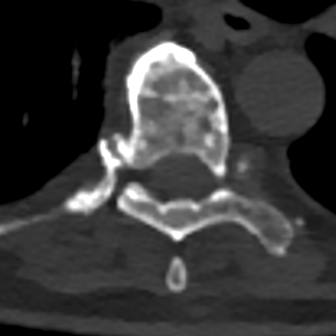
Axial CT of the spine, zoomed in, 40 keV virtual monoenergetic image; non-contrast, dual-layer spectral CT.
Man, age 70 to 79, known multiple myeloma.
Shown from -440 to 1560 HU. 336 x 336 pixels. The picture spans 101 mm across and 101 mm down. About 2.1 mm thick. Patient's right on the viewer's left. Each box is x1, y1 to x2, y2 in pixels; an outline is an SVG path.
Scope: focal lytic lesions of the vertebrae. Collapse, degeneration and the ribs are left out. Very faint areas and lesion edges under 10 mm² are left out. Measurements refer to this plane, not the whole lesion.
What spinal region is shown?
The slice lies in the thoracic spine.
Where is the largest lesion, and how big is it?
- 5 x 3 mm focal lytic lesion, at x1=199 y1=117 x2=210 y2=131.